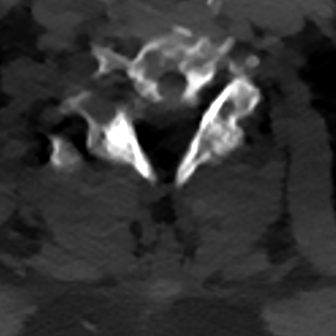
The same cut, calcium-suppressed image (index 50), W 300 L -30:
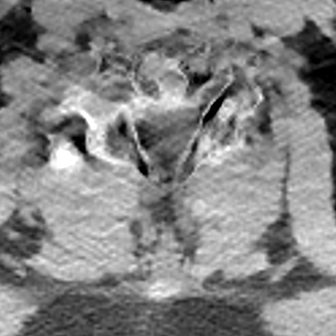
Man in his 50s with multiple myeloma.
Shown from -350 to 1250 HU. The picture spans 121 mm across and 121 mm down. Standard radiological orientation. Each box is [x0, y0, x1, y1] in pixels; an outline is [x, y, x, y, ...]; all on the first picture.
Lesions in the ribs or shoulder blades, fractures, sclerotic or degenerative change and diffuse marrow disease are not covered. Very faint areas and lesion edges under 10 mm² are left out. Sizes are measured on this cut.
Top picture: spine CT, axial close-up, monoenergetic 40 keV image; unenhanced low-dose dual-energy scan.
Cervical and thoracic spine.
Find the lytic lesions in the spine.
Osteolytic lesion, 30 x 20 mm, in 3 parts (size of the first), outline [150, 50, 159, 50, 168, 58, 174, 58, 179, 51, 183, 53, 184, 58, 177, 63, 177, 67, 185, 76, 185, 86, 180, 92, 181, 104, 178, 109, 168, 109, 164, 112, 150, 109, 146, 113, 145, 105, 138, 98, 132, 100, 132, 109, 127, 104, 118, 104, 126, 98, 128, 91, 149, 97, 152, 102, 164, 100, 159, 92, 159, 84, 145, 73, 143, 59], [83, 94, 115, 123] and [189, 54, 211, 66].
In all, one osteolytic lesion on this image.